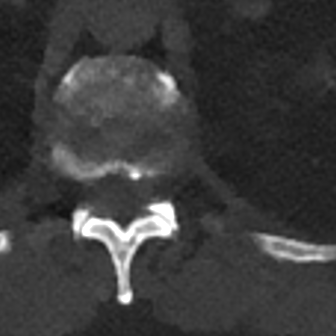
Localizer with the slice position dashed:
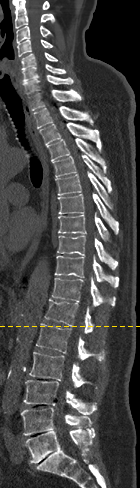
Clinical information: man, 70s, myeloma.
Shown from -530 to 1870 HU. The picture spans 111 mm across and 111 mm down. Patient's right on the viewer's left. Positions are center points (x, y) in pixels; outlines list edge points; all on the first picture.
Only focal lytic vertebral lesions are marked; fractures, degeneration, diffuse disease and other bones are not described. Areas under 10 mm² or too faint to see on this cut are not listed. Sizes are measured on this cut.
First image: spine CT, axial close-up, 40 keV virtual monoenergetic image; unenhanced low-dose dual-energy scan.
Levels in the slice: T12 and L1.
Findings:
No focal lytic lesion is marked on this image.